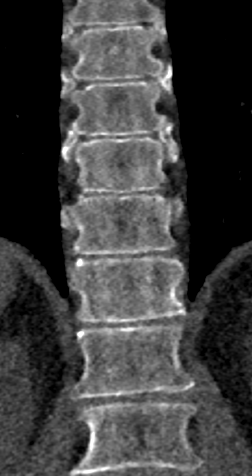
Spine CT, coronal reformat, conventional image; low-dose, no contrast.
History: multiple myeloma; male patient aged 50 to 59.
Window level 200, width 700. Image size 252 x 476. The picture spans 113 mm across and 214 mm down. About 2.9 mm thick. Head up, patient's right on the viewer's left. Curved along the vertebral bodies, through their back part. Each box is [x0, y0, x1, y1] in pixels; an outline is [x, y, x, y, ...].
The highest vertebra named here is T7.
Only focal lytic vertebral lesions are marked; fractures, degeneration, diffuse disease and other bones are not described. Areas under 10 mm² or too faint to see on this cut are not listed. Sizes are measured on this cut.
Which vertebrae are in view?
Vertebrae in view: T7 to L2.
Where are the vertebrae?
T7: [71, 0, 154, 25]; T8: [73, 26, 161, 78]; T9: [73, 81, 163, 134]; T10: [75, 138, 165, 191]; T11: [73, 195, 174, 253]; T12: [73, 257, 185, 322]; L1: [72, 326, 193, 397]; L2: [72, 403, 200, 475]
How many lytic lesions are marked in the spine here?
One lytic lesion.
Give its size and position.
- Lytic lesion, 8 x 7 mm, at [109, 87, 126, 102].